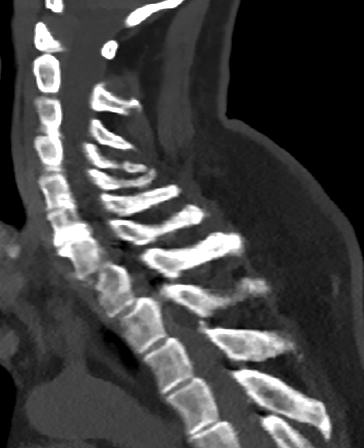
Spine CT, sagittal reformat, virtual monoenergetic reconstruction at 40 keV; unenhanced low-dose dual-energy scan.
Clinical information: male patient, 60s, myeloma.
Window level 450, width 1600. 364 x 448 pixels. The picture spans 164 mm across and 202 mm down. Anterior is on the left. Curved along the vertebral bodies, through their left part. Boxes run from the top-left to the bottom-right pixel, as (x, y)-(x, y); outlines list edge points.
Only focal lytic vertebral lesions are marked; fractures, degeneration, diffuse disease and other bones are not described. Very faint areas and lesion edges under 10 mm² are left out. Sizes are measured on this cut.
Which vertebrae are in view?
The image shows C1 to T5.
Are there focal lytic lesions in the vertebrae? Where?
No focal lytic lesion is marked on this image.